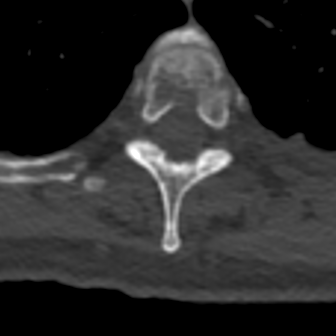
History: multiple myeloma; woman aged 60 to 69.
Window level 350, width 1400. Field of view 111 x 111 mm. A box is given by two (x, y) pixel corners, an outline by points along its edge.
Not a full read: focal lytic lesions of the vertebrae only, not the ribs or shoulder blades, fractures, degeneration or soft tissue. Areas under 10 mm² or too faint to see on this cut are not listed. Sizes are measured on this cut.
Axial CT slice, enlarged on the vertebra, conventional image; low-dose, no contrast.
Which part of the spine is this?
Region: thoracic spine.
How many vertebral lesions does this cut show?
One focal lytic lesion.
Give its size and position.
- 16 x 10 mm focal lytic lesion, outline (163, 70) (174, 85) (181, 85) (195, 91) (193, 106) (184, 105) (174, 99) (155, 97) (158, 77).